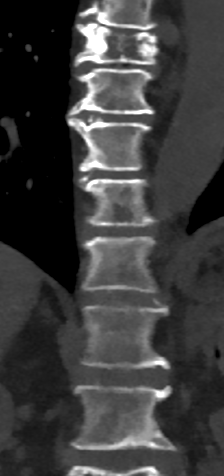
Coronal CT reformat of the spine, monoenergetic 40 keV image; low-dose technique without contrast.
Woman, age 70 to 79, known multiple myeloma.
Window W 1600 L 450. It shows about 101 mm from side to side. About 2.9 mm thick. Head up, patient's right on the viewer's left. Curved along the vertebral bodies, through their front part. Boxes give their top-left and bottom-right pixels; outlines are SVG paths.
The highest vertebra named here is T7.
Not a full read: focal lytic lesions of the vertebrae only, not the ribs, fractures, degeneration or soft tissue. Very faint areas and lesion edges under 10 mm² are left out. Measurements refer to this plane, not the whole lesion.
Vertebrae in view: T7 to L3.
Vertebrae:
T7: x1=82 y1=0 x2=154 y2=28
T8: x1=75 y1=23 x2=156 y2=64
T9: x1=71 y1=69 x2=152 y2=113
T10: x1=69 y1=120 x2=148 y2=171
T11: x1=82 y1=179 x2=153 y2=225
T12: x1=82 y1=238 x2=156 y2=292
L1: x1=82 y1=306 x2=167 y2=367
L2: x1=73 y1=386 x2=174 y2=449
L3: x1=68 y1=466 x2=159 y2=475
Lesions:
20 by 10 mm focal osteolytic lesion, at x1=105 y1=36 x2=142 y2=59.
6 by 3 mm focal osteolytic lesion, at x1=114 y1=74 x2=127 y2=84.
10 by 7 mm focal osteolytic lesion, at x1=114 y1=204 x2=133 y2=220.
9 by 6 mm focal osteolytic lesion, at x1=117 y1=266 x2=130 y2=284.